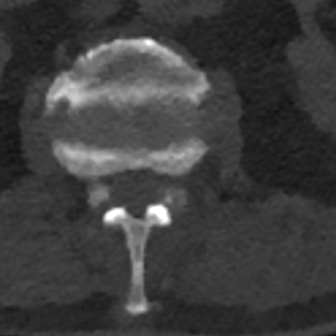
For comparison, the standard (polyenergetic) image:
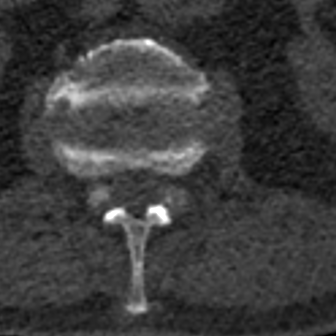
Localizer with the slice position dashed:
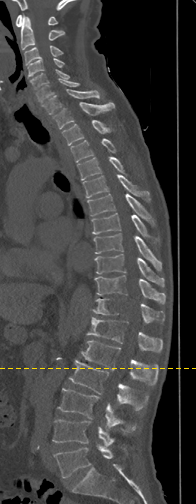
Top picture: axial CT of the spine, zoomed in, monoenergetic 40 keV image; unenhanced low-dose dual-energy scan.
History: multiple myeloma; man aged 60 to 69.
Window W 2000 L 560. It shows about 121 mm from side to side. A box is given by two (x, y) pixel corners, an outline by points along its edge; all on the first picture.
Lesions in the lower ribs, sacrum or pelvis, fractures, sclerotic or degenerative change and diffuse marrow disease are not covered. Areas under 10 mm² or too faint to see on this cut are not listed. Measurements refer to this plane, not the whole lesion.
Levels in the slice: L1 and L2.
Recorded lesions:
No lytic lesion is recorded on this cut.